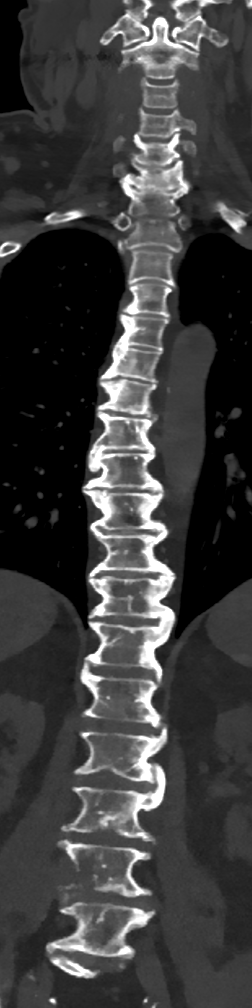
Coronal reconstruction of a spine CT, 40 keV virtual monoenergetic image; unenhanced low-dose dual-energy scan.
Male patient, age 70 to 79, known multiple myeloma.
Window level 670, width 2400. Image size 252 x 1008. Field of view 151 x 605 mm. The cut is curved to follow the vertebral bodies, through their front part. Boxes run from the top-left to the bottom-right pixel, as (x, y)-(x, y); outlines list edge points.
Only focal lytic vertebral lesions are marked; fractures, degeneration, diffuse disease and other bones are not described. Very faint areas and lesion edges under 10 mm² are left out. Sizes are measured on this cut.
The image shows C1 to L5.
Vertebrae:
C1: (100, 14)-(228, 49)
C2: (121, 18)-(198, 78)
C3: (141, 78)-(179, 108)
C4: (138, 109)-(195, 138)
C5: (114, 134)-(195, 165)
C6: (113, 160)-(188, 190)
C7: (121, 182)-(188, 215)
T1: (125, 220)-(181, 251)
T2: (128, 250)-(174, 285)
T3: (125, 284)-(170, 315)
T4: (114, 315)-(167, 350)
T5: (102, 348)-(161, 381)
T6: (99, 380)-(154, 415)
T7: (92, 413)-(153, 451)
T8: (85, 453)-(161, 490)
T9: (86, 491)-(165, 531)
T10: (90, 531)-(172, 575)
T11: (89, 576)-(174, 618)
T12: (85, 618)-(173, 679)
L1: (81, 668)-(159, 726)
L2: (75, 731)-(166, 782)
L3: (61, 787)-(161, 840)
L4: (58, 841)-(151, 895)
L5: (46, 903)-(153, 957)
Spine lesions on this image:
Focal osteolytic lesion, 13 by 8 mm, at (151, 49)-(172, 62). Focal osteolytic lesion, 6 by 3 mm, at (155, 118)-(164, 123). 8 by 4 mm focal osteolytic lesion, at (147, 153)-(159, 160). Focal osteolytic lesion, 10 by 6 mm, at (123, 427)-(135, 440). 12 by 6 mm focal osteolytic lesion, at (120, 457)-(138, 467). 15 by 11 mm focal osteolytic lesion, seen as 2 separate areas, of which the first was measured, (120, 507)-(139, 525) and (116, 496)-(138, 505). 14 by 10 mm focal osteolytic lesion, at (126, 538)-(143, 558). 25 by 19 mm focal osteolytic lesion, outline (116, 581) (121, 582) (123, 585) (130, 585) (134, 582) (141, 581) (146, 581) (148, 583) (144, 589) (141, 588) (138, 592) (146, 603) (144, 611) (139, 612) (133, 610) (131, 604) (134, 596) (132, 594) (128, 594) (126, 596) (116, 596) (113, 594) (111, 588) (116, 584). 7 by 5 mm focal osteolytic lesion, at (126, 709)-(137, 716). Focal osteolytic lesion, 34 by 23 mm, outline (81, 850) (84, 850) (86, 856) (94, 856) (96, 861) (93, 865) (94, 870) (112, 870) (116, 868) (118, 862) (115, 855) (120, 851) (124, 851) (127, 862) (124, 875) (109, 875) (106, 882) (100, 884) (97, 879) (98, 875) (94, 874) (91, 878) (94, 882) (92, 887) (79, 884) (77, 882) (77, 874) (80, 869) (77, 856). 6 by 5 mm focal osteolytic lesion, at (103, 925)-(112, 933).
In all, eleven focal osteolytic lesions on this image. Largest: 34 by 23 mm.